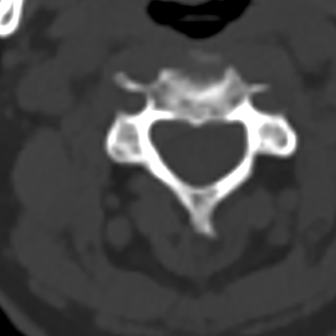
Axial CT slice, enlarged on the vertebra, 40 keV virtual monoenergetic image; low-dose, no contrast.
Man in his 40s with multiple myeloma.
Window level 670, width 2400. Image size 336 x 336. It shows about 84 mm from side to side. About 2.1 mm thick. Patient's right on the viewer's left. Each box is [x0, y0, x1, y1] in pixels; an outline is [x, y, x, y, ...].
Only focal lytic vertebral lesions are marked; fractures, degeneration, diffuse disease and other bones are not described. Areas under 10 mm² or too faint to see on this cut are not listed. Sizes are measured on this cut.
Region: cervical spine.
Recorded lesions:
No lytic lesion is recorded on this cut.